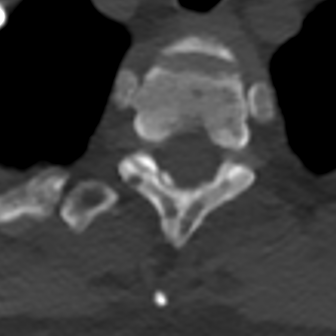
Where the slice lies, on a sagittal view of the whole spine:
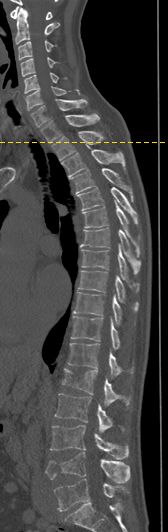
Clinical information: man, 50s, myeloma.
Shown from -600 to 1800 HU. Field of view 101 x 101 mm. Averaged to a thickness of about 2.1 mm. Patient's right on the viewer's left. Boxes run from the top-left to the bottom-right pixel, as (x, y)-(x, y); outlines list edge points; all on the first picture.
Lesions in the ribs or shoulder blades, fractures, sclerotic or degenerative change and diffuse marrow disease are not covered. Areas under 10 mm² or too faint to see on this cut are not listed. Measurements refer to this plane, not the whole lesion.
First image: axial CT of the spine, zoomed in, 40 keV virtual monoenergetic image; unenhanced low-dose dual-energy scan.
The slice cuts parts of T1, T2 and T3.
The vertebra's cross-section is at (122, 68)-(253, 304).
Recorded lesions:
Focal lytic lesion, 7 mm, at (82, 191)-(102, 206).